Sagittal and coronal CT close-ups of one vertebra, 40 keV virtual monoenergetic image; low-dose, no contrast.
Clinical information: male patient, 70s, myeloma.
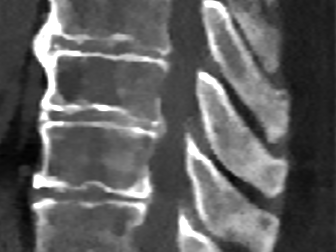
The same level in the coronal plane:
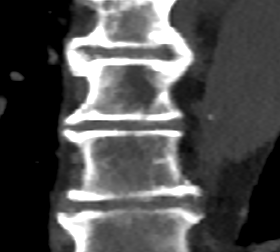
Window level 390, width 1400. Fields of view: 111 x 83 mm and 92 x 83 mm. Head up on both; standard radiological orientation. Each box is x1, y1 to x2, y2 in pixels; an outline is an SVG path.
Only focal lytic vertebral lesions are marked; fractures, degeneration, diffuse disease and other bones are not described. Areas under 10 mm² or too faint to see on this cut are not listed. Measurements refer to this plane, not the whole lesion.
Region: thoracic spine.
Centered on T9. Also in view: T7, T8, T10 and T11.
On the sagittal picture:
Partly shown focal osteolytic lesion, in 2 parts, x1=70 y1=0 x2=89 y2=25 and x1=109 y1=0 x2=124 y2=24. Focal osteolytic lesion, 13 by 8 mm, at x1=57 y1=58 x2=83 y2=93.
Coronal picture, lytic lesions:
14 by 8 mm focal osteolytic lesion, at x1=123 y1=65 x2=154 y2=103.
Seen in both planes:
Sagittal x1=57 y1=58 x2=83 y2=93 matches coronal x1=123 y1=65 x2=154 y2=103; AP 9 mm, transverse 10 mm, craniocaudal 13 mm.